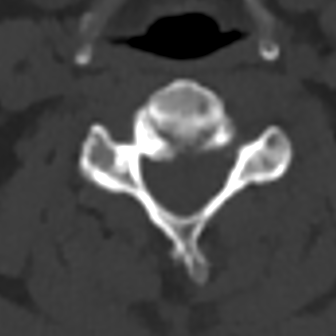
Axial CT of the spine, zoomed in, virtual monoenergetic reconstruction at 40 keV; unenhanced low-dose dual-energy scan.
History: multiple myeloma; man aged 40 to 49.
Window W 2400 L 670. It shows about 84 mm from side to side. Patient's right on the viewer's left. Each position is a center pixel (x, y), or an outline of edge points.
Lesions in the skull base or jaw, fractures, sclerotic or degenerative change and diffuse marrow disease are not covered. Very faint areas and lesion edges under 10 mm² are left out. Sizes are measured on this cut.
The slice lies in the cervical spine.
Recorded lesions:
No lytic lesion was outlined on this cut.